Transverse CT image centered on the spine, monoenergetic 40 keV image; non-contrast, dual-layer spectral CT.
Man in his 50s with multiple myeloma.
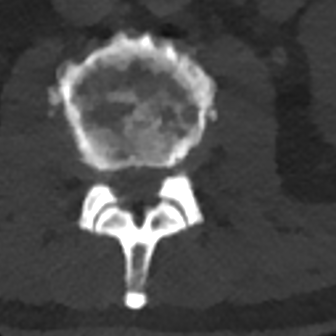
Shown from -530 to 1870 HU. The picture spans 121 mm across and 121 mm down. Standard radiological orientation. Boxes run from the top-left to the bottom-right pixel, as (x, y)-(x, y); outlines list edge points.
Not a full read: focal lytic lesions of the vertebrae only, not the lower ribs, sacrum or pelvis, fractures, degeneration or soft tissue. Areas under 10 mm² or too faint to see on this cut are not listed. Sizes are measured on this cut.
Region: lumbar spine.
Vertebra: (51, 34)-(214, 228).
Findings:
Lytic lesion, 44 x 18 mm, seen as 2 separate areas, of which the first was measured, outline (135, 60) (140, 62) (142, 71) (154, 75) (168, 74) (184, 90) (185, 99) (195, 106) (195, 122) (187, 123) (183, 119) (181, 113) (186, 107) (185, 103) (171, 99) (166, 87) (157, 89) (150, 96) (136, 96) (135, 85) (129, 86) (123, 78) (118, 88) (112, 91) (92, 91) (87, 94) (77, 92) (77, 88) (99, 66) (113, 66) (118, 71) (125, 71) and outline (168, 108) (174, 114) (174, 119) (168, 120) (166, 124) (183, 129) (185, 132) (183, 136) (179, 136) (176, 131) (161, 131) (159, 129) (162, 124) (160, 111).
Total: one lytic lesion.